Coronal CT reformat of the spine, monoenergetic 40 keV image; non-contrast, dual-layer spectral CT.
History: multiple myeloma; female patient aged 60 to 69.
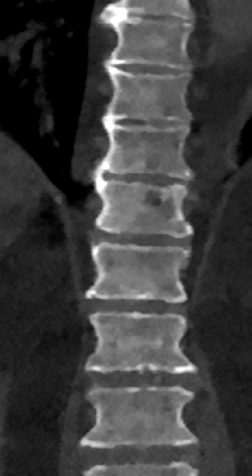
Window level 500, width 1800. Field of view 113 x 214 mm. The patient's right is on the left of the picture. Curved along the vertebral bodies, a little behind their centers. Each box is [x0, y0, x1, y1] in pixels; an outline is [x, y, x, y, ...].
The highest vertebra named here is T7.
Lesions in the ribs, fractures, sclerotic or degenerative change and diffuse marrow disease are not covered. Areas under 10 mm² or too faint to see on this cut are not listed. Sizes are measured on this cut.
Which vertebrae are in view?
Levels shown: T7 to L3.
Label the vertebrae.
T7: [103, 0, 191, 17]
T8: [101, 15, 191, 68]
T9: [103, 67, 189, 120]
T10: [96, 123, 189, 176]
T11: [94, 176, 191, 237]
T12: [85, 242, 189, 301]
L1: [85, 313, 195, 372]
L2: [81, 387, 195, 447]
L3: [83, 463, 197, 475]
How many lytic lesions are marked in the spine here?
Five osteolytic lesions.
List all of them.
Osteolytic lesion, 0.4 x 0.4 cm, at [163, 107, 171, 115].
Osteolytic lesion, 0.5 x 0.3 cm, at [172, 140, 178, 151].
Osteolytic lesion, 0.8 x 0.7 cm, at [146, 190, 160, 205].
Osteolytic lesion, 0.5 x 0.3 cm, at [161, 282, 171, 289].
Osteolytic lesion, 0.7 x 0.4 cm, at [162, 395, 172, 410].